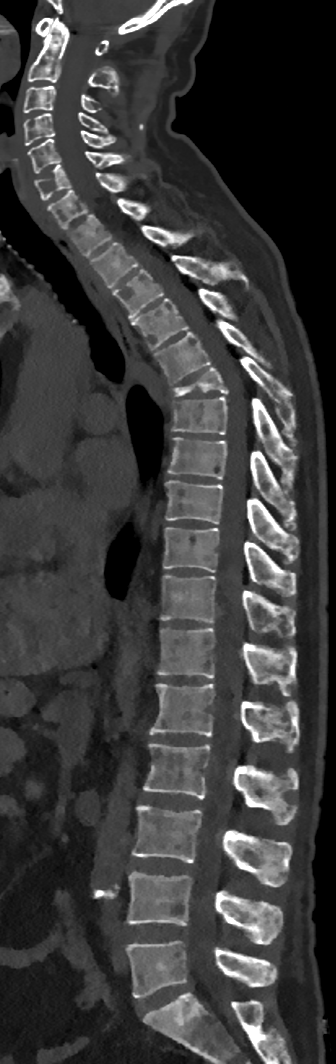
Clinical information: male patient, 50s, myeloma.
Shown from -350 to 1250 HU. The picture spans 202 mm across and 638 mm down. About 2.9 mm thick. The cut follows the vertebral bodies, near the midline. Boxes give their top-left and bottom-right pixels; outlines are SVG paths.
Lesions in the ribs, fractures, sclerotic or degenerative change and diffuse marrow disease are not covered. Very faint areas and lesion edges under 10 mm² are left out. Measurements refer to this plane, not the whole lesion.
Sagittal CT reformat of the spine, 40 keV virtual monoenergetic image; low-dose, no contrast.
Vertebrae in view: C1 to L5.
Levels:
C1: x1=36 y1=18 x2=108 y2=54; C2: x1=27 y1=18 x2=118 y2=94; C3: x1=23 y1=85 x2=100 y2=112; C4: x1=24 y1=112 x2=106 y2=144; C5: x1=28 y1=130 x2=114 y2=172; C6: x1=34 y1=152 x2=125 y2=199; C7: x1=49 y1=173 x2=125 y2=228; T1: x1=70 y1=199 x2=146 y2=255; T2: x1=91 y1=226 x2=190 y2=287; T3: x1=114 y1=256 x2=248 y2=317; T4: x1=132 y1=289 x2=231 y2=349; T5: x1=154 y1=320 x2=290 y2=395; T6: x1=174 y1=357 x2=295 y2=445; T7: x1=172 y1=398 x2=296 y2=481; T8: x1=168 y1=438 x2=295 y2=524; T9: x1=166 y1=481 x2=298 y2=562; T10: x1=163 y1=528 x2=295 y2=595; T11: x1=161 y1=575 x2=295 y2=636; T12: x1=158 y1=628 x2=297 y2=695; L1: x1=151 y1=684 x2=298 y2=751; L2: x1=143 y1=743 x2=298 y2=824; L3: x1=132 y1=806 x2=292 y2=886; L4: x1=127 y1=872 x2=282 y2=944; L5: x1=127 y1=941 x2=275 y2=997
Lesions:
7 x 5 mm focal lytic lesion, at x1=37 y1=58 x2=46 y2=67.
7 x 3 mm focal lytic lesion, at x1=52 y1=62 x2=56 y2=73.
12 x 5 mm focal lytic lesion, at x1=26 y1=91 x2=36 y2=108.
13 x 5 mm focal lytic lesion, at x1=27 y1=118 x2=35 y2=139.
7 x 4 mm focal lytic lesion, in 2 parts (size of the first), x1=36 y1=157 x2=43 y2=166 and x1=32 y1=149 x2=41 y2=155.
12 x 10 mm focal lytic lesion, at x1=39 y1=174 x2=56 y2=192.
8 x 4 mm focal lytic lesion, at x1=57 y1=210 x2=66 y2=221.
7 x 4 mm focal lytic lesion, at x1=75 y1=202 x2=81 y2=212.
10 x 8 mm focal lytic lesion, at x1=119 y1=286 x2=134 y2=300.
6 x 3 mm focal lytic lesion, at x1=138 y1=275 x2=146 y2=280.
7 x 6 mm focal lytic lesion, at x1=147 y1=335 x2=157 y2=344.
5 x 3 mm focal lytic lesion, at x1=165 y1=303 x2=170 y2=309.
6 x 4 mm focal lytic lesion, at x1=189 y1=338 x2=195 y2=345.
12 x 7 mm focal lytic lesion, at x1=192 y1=403 x2=204 y2=422.
5 x 3 mm focal lytic lesion, at x1=215 y1=465 x2=220 y2=473.
8 x 4 mm focal lytic lesion, at x1=204 y1=659 x2=210 y2=672.
6 x 3 mm focal lytic lesion, at x1=161 y1=719 x2=166 y2=727.
8 x 5 mm focal lytic lesion, at x1=153 y1=748 x2=161 y2=760.
12 x 5 mm focal lytic lesion, at x1=193 y1=753 x2=205 y2=769.
9 x 7 mm focal lytic lesion, at x1=283 y1=791 x2=295 y2=804.
9 x 7 mm focal lytic lesion, at x1=171 y1=903 x2=184 y2=915.
8 x 4 mm focal lytic lesion, at x1=137 y1=974 x2=144 y2=985.